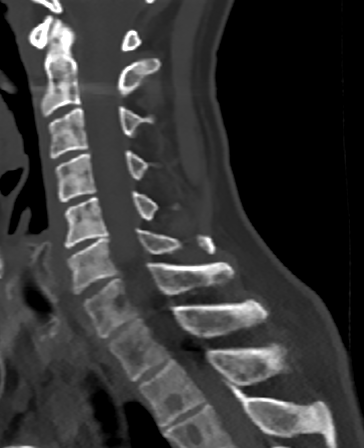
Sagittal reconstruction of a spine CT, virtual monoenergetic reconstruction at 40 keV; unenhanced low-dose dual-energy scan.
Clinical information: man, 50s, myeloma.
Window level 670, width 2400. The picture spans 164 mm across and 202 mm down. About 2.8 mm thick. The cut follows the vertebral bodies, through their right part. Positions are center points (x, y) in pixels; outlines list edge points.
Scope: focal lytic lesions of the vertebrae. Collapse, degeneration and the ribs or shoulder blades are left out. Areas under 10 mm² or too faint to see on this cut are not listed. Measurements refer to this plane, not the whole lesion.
Vertebrae in view: C1 to T3.
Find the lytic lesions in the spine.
Focal lytic lesion, 0.7 x 0.5 cm, at center (134, 356). 0.8 x 0.7 cm focal lytic lesion, at center (173, 402). 0.9 x 0.5 cm focal lytic lesion, at center (193, 434).
Total: three focal lytic lesions.